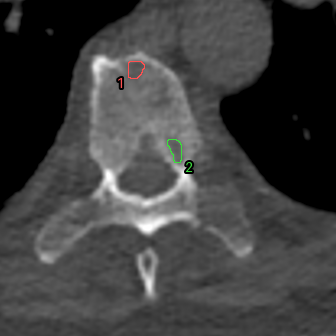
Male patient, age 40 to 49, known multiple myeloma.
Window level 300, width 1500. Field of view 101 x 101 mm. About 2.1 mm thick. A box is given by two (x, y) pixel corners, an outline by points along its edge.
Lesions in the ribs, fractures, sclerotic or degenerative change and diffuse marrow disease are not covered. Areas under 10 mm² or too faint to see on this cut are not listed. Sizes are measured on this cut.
Axial CT slice, enlarged on the vertebra, conventional reconstruction; low-dose, no contrast.
Thoracic spine.
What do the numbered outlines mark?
1. Focal lytic lesion, 5 x 4 mm, at (129, 62)-(143, 77).
2. Focal lytic lesion, 7 x 3 mm, at (168, 140)-(180, 161).